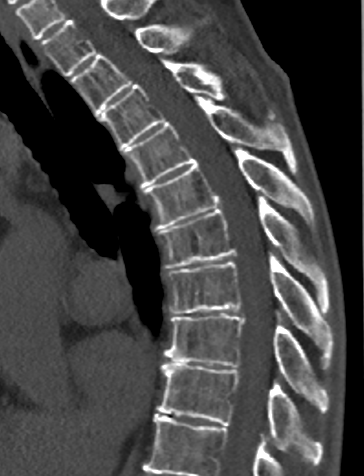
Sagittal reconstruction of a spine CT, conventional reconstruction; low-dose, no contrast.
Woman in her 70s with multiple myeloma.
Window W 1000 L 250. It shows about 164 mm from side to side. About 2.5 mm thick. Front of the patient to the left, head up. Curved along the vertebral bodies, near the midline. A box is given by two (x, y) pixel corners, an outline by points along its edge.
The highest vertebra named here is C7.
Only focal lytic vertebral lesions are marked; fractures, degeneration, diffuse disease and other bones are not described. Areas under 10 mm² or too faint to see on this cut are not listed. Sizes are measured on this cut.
Levels shown: C7 to T10.
Lesions:
Focal lytic lesion, 14 x 5 mm, seen as 2 separate areas, of which the first was measured, (83, 77)-(102, 106) and (91, 73)-(102, 83). 10 x 4 mm focal lytic lesion, at (100, 60)-(115, 77). 10 x 4 mm focal lytic lesion, at (112, 112)-(126, 130). Focal lytic lesion, 15 x 5 mm, at (180, 72)-(209, 89). 14 x 4 mm focal lytic lesion, at (139, 150)-(155, 178). 10 x 4 mm focal lytic lesion, at (195, 178)-(203, 200). 9 x 3 mm focal lytic lesion, at (190, 232)-(197, 252). 14 x 6 mm focal lytic lesion, at (208, 218)-(225, 249). 15 x 12 mm focal lytic lesion, at (175, 275)-(203, 304). Focal lytic lesion, 11 x 4 mm, at (188, 330)-(197, 352).
Total: ten focal lytic lesions.